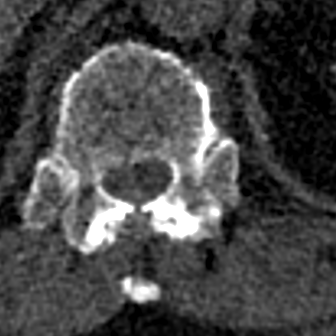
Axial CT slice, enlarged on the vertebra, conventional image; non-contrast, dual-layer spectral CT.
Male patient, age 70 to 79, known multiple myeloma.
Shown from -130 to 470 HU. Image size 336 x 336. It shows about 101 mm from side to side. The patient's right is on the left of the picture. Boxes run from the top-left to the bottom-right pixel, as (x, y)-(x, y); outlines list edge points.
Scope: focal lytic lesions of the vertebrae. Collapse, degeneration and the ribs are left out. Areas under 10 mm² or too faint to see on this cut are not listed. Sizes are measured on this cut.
Thoracic spine.
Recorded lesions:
Focal osteolytic lesion, 14 x 4 mm, outline (85, 186) (93, 189) (91, 210) (87, 224) (80, 230) (76, 226) (76, 217) (79, 213) (79, 195). Focal osteolytic lesion, 10 x 5 mm, outline (184, 177) (188, 177) (198, 187) (202, 202) (197, 208) (187, 207) (183, 196).
In all, two focal osteolytic lesions on this image. The largest measures 14 x 4 mm.